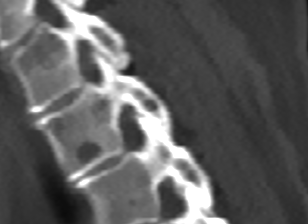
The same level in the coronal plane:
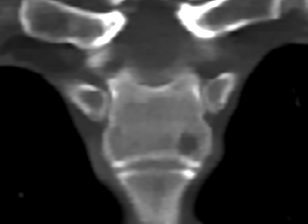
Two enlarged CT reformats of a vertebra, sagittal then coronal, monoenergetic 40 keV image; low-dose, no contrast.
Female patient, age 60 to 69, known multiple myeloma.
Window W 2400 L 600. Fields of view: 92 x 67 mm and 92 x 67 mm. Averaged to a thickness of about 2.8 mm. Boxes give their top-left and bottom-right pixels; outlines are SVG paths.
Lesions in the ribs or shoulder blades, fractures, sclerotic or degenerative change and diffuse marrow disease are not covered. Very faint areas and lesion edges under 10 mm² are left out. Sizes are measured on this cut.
Cervical and thoracic spine.
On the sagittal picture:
- Focal lytic lesion, 8 by 6 mm, at x1=76 y1=141 x2=100 y2=163.
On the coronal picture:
Focal lytic lesion, 7 by 6 mm, at x1=178 y1=133 x2=198 y2=154.
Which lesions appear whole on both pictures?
The lesion at x1=76 y1=141 x2=100 y2=163 (sagittal) is the one at x1=178 y1=133 x2=198 y2=154 (coronal): 7 mm front to back, 6 mm side to side, 7 mm tall.